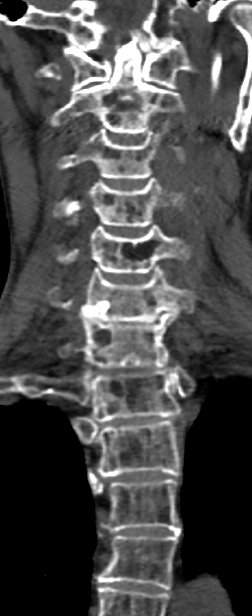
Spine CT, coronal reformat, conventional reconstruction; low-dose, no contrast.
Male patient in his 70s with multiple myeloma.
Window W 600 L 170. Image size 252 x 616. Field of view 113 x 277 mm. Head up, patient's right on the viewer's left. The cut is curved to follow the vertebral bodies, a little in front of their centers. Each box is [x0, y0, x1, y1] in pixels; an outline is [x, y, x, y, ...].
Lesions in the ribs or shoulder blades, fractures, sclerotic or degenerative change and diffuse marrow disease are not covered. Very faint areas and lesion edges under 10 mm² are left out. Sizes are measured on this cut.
Levels shown: C1 to T5.
Vertebrae:
C1: [40, 40, 191, 89]
C2: [51, 41, 182, 133]
C3: [57, 129, 182, 177]
C4: [56, 178, 161, 226]
C5: [57, 225, 189, 272]
C6: [51, 268, 195, 321]
C7: [59, 311, 173, 367]
T1: [93, 370, 180, 422]
T2: [98, 421, 180, 476]
T3: [107, 480, 180, 531]
T4: [98, 536, 177, 588]
T5: [98, 588, 167, 615]
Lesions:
| Finding | Size | Location |
|---|---|---|
| focal lytic lesion | 0.5 x 0.4 cm | [159, 59, 167, 68] |
| focal lytic lesion | 1.8 x 1.4 cm | outline [116, 90, 123, 90, 117, 97, 119, 100, 132, 101, 137, 98, 140, 106, 139, 110, 118, 110, 117, 115, 121, 121, 119, 123, 109, 123, 107, 114, 116, 107, 114, 105, 104, 104, 103, 97] |
| focal lytic lesion | 0.8 x 0.5 cm | in 2 parts (size of the first), [103, 146, 120, 159] and [136, 146, 149, 161] |
| focal lytic lesion | 0.6 x 0.5 cm | [103, 194, 114, 204] |
| focal lytic lesion | 1.6 x 0.9 cm | outline [144, 194, 151, 194, 148, 200, 142, 204, 136, 200, 132, 202, 134, 208, 140, 210, 141, 214, 134, 216, 129, 220, 125, 204, 126, 200] |
| focal lytic lesion | 1.0 x 0.5 cm | [104, 243, 116, 261] |
| focal lytic lesion | 1.8 x 0.9 cm | outline [149, 240, 159, 242, 154, 248, 151, 256, 141, 260, 132, 260, 125, 258, 122, 255, 120, 248, 125, 242, 137, 245, 140, 242, 147, 242] |
| focal lytic lesion | 0.8 x 0.4 cm | [144, 291, 156, 304] |
| focal lytic lesion | 1.1 x 0.8 cm | [92, 325, 110, 345] |
| focal lytic lesion | 0.7 x 0.4 cm | [92, 349, 104, 361] |
| focal lytic lesion | 0.6 x 0.4 cm | [107, 403, 117, 413] |
| focal lytic lesion | 1.6 x 1.3 cm | outline [134, 379, 140, 379, 143, 383, 134, 399, 134, 403, 129, 407, 123, 395, 119, 397, 110, 391, 109, 384, 112, 381, 117, 381, 124, 386] |
| focal lytic lesion | 0.8 x 0.4 cm | [161, 394, 173, 407] |
| focal lytic lesion | 1.4 x 1.0 cm | outline [131, 435, 135, 435, 139, 440, 141, 445, 141, 456, 136, 458, 133, 457, 128, 464, 122, 464, 120, 462, 120, 453, 125, 449, 122, 443, 123, 439] |
| focal lytic lesion | 1.1 x 0.6 cm | [116, 490, 130, 514] |
| focal lytic lesion | 1.6 x 0.6 cm | outline [164, 487, 167, 489, 169, 504, 168, 523, 161, 522, 157, 519, 159, 492] |
| focal lytic lesion | 1.4 x 0.9 cm | in 3 parts (size of the first), outline [132, 551, 136, 560, 143, 564, 144, 567, 136, 576, 117, 575, 116, 573, 118, 570, 129, 562, 129, 556], [140, 542, 169, 558] and [150, 564, 160, 576] |
| focal lytic lesion | 0.8 x 0.4 cm | in 2 parts (size of the first), [122, 596, 130, 612] and [146, 600, 151, 615] |